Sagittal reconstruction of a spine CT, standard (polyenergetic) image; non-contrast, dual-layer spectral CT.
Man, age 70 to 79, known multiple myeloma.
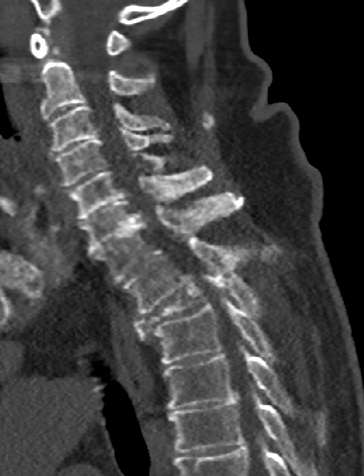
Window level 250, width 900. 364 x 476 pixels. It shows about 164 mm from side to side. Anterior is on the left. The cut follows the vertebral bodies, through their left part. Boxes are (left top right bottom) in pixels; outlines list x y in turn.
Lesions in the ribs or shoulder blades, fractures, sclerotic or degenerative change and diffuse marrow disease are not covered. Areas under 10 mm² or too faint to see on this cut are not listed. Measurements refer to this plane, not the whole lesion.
Vertebrae in view: C1 to T6.
Vertebrae:
C1: (30 31 128 58)
C2: (41 62 155 119)
C3: (49 103 169 151)
C4: (56 129 168 184)
C5: (67 153 168 220)
C6: (80 166 211 252)
C7: (92 192 244 280)
T1: (125 236 240 313)
T2: (134 273 257 337)
T3: (156 300 272 363)
T4: (164 348 324 440)
T5: (169 394 315 475)
T6: (175 446 291 475)
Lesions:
- Focal lytic lesion, 7 mm, at (95 181 103 195).
- Focal lytic lesion, 6 mm, at (190 380 199 390).